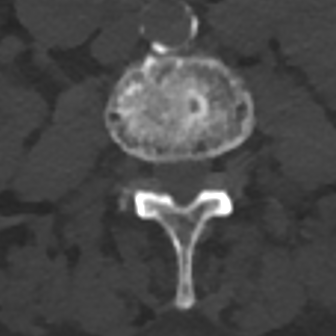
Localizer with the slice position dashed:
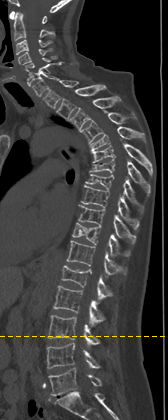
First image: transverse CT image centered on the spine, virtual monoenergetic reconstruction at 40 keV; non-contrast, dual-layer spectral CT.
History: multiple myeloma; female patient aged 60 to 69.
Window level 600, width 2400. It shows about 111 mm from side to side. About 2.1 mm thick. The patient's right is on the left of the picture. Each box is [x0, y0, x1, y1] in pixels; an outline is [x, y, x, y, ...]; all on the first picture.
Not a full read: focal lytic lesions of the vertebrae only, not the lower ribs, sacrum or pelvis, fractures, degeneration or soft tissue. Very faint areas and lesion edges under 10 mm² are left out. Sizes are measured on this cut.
Level: L3.
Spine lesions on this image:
Focal lytic lesion, 6 x 3 mm, at [236, 104, 244, 121].
Summary: one focal lytic lesion.